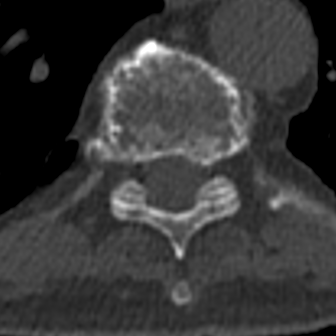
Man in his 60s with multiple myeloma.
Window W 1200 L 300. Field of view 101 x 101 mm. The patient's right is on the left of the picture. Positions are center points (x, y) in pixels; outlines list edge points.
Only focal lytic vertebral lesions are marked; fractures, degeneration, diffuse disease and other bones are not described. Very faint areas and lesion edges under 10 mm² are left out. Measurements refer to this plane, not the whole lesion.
Axial CT of the spine, zoomed in, 80 keV virtual monoenergetic image; non-contrast, dual-layer spectral CT.
Thoracic spine.
Levels in the slice: T9 and T10.
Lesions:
1.9 x 1.3 cm osteolytic lesion, in 2 parts (size of the first), outline (176, 63) (181, 69) (177, 80) (177, 98) (180, 102) (186, 102) (189, 98) (192, 101) (195, 99) (195, 83) (199, 89) (204, 85) (203, 74) (210, 78) (217, 90) (212, 106) (206, 111) (202, 108) (201, 102) (197, 102) (194, 108) (194, 123) (191, 125) (187, 120) (182, 123) (180, 117) (177, 120) (175, 118) and center (163, 110).
Total: one osteolytic lesion.